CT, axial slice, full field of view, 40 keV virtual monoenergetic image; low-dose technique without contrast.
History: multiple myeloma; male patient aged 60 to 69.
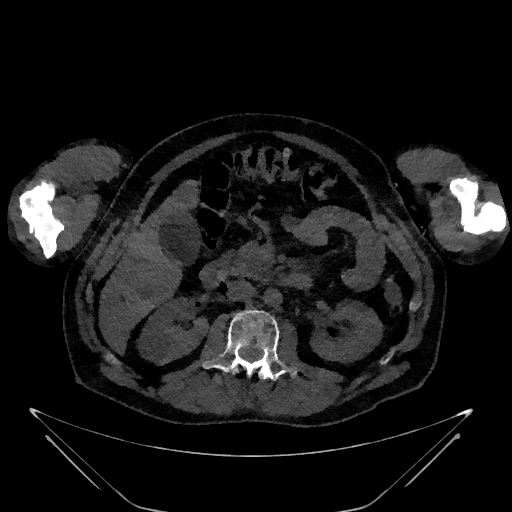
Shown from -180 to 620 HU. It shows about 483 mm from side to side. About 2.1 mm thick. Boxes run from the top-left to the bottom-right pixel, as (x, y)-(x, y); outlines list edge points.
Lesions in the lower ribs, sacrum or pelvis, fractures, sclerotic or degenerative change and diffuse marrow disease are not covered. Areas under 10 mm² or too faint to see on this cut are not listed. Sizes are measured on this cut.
Region: lumbar spine.
The vertebra's cross-section is at (203, 310)-(296, 379).
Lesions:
| Label | Size on this cut | Position |
|---|---|---|
| osteolytic lesion | 13 mm | in 2 parts (size of the first), (263, 322)-(274, 333) and (271, 331)-(275, 335) |